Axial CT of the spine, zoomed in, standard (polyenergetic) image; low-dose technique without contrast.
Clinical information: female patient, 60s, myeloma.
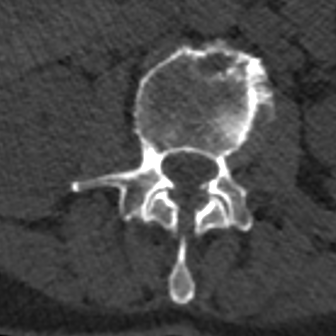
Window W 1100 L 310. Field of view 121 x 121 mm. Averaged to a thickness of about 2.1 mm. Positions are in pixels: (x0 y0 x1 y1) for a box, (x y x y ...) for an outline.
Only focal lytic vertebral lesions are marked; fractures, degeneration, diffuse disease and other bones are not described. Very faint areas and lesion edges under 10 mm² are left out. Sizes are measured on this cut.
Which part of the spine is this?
The slice lies in the lumbar spine.
Levels in the slice: L2 and L3.
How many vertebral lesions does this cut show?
One focal osteolytic lesion.
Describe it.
12 mm focal osteolytic lesion, outline (215 53 230 59 227 67 214 72 200 71 197 64); attenuation near 30 HU.